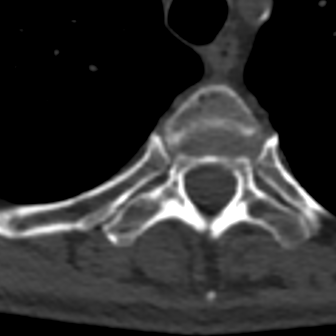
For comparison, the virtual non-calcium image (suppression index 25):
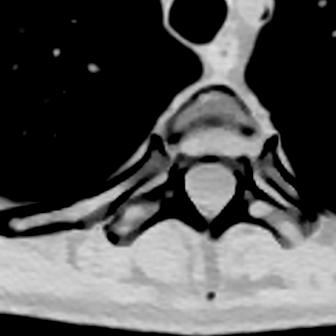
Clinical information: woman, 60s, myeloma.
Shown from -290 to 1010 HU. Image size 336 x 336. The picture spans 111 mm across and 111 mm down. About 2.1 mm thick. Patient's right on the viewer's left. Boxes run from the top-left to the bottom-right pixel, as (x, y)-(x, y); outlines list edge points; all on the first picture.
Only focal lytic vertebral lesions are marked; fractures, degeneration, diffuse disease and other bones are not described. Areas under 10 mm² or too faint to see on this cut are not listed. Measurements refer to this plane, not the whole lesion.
Top picture: transverse CT image centered on the spine, conventional image; non-contrast, dual-layer spectral CT.
The slice lies in the thoracic spine.
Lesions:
- 7 by 3 mm focal lytic lesion, at (199, 94)-(220, 103).